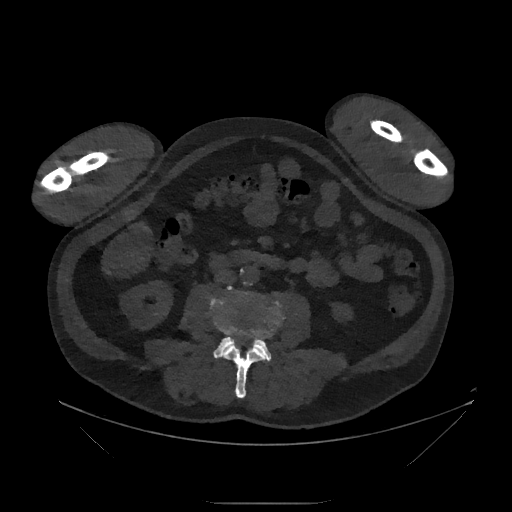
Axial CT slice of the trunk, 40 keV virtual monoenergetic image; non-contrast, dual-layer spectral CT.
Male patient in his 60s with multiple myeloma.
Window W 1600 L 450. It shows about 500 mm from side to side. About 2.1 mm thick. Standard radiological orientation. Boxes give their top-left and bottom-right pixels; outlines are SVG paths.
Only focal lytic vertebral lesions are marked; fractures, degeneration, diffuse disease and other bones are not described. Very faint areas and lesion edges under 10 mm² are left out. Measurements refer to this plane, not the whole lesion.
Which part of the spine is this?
The slice lies in the lumbar spine.
The slice cuts parts of L3 and L4.
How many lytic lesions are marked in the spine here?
No focal lytic lesion is marked on this image.